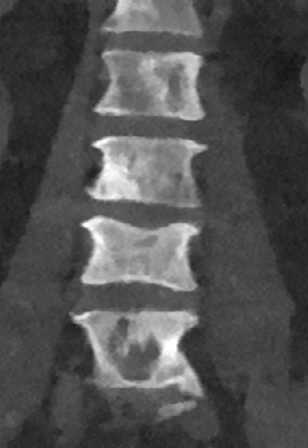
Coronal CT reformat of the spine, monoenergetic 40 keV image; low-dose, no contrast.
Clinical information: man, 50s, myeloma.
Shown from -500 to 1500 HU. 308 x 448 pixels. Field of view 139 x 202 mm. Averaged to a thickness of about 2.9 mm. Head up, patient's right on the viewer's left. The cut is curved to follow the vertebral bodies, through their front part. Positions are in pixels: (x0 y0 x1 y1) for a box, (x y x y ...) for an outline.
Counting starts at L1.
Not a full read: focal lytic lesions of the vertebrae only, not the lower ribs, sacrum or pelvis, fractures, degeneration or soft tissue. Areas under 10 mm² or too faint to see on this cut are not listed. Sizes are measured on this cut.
The image shows L1 to L5.
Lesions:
[{"label": "focal lytic lesion", "size": "0.9 x 0.5 cm", "location": "(117 76 136 87)"},
{"label": "focal lytic lesion", "size": "1.3 x 0.5 cm", "location": "seen as 2 separate areas, of which the first was measured, (169 72 179 99) and (169 103 176 111)"},
{"label": "focal lytic lesion", "size": "0.7 x 0.5 cm", "location": "(169 173 181 183)"},
{"label": "focal lytic lesion", "size": "3.0 x 2.2 cm", "location": "outline (122 317 129 323 126 336 124 338 119 335 118 340 121 342 116 342 115 351 121 357 127 355 131 345 139 346 141 350 144 350 151 339 157 343 159 353 156 359 149 362 146 368 148 373 146 379 124 378 119 372 118 362 109 353 110 337 119 333 116 327)"}]